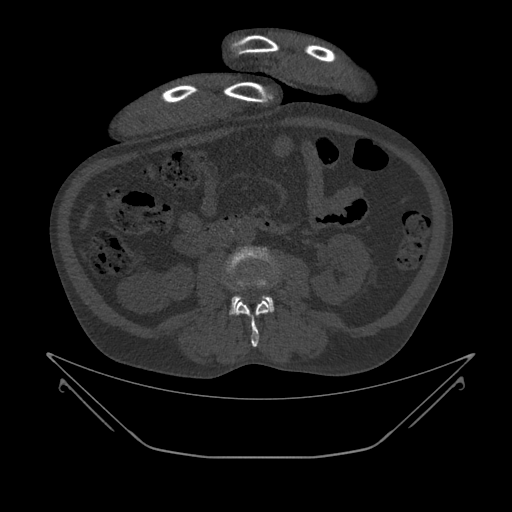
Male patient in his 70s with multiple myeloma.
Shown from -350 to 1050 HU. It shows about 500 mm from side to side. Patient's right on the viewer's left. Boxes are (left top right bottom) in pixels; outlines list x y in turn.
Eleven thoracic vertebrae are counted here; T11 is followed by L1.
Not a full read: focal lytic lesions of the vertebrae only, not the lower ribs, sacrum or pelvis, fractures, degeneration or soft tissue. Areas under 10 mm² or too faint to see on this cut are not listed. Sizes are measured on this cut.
Transverse CT image of the body, standard (polyenergetic) image; low-dose technique without contrast.
The slice lies in the lumbar spine.
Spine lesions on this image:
No lytic lesion is recorded on this cut.